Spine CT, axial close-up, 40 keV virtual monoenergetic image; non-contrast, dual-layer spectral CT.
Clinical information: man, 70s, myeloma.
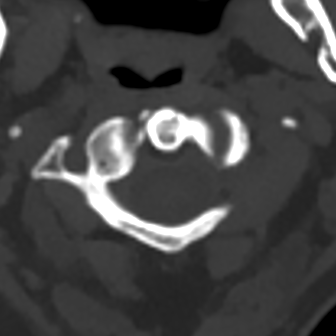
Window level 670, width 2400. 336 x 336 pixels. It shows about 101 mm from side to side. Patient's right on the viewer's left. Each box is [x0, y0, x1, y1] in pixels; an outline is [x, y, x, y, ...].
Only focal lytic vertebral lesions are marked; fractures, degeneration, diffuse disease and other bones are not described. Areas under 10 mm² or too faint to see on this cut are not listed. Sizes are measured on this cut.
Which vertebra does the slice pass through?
Levels in the slice: C1 and C2.
C1 lies at [32, 110, 294, 252].
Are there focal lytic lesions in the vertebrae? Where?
No focal lytic lesion is marked on this image.